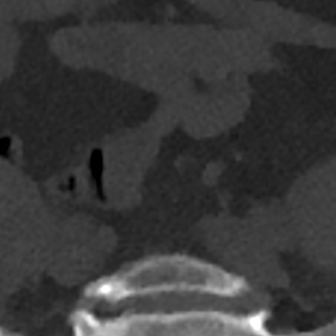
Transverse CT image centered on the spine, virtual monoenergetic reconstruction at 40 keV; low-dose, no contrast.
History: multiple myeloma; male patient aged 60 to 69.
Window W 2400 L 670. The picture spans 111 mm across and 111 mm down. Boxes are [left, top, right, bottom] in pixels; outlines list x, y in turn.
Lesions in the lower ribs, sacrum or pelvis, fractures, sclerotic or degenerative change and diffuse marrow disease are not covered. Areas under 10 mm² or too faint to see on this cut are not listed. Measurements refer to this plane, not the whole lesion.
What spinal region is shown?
The slice lies in the lumbar spine.
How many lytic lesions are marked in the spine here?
No lytic lesion was outlined on this cut.